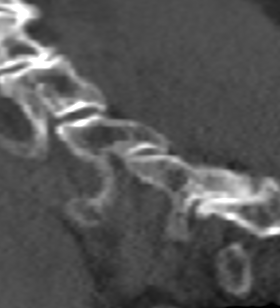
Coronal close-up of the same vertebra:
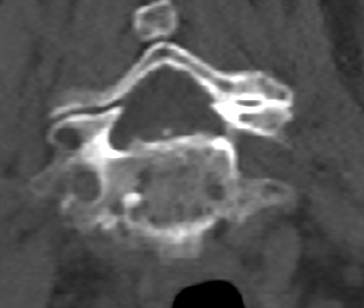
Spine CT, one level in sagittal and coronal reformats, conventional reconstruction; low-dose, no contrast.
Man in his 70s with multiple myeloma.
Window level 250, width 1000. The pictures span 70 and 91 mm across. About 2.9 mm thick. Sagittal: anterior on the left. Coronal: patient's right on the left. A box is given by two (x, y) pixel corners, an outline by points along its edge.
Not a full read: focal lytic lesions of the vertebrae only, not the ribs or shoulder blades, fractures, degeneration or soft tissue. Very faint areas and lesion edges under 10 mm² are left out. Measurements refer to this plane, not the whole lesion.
Region: cervical and thoracic spine.
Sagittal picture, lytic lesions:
Osteolytic lesion, 6 x 4 mm, at (47, 76)-(69, 92).
Osteolytic lesion, 8 x 5 mm, at (86, 129)-(116, 147).
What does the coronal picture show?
- Osteolytic lesion, 6 x 5 mm, at (58, 131)-(80, 149).
- Osteolytic lesion, 6 x 4 mm, at (203, 177)-(221, 199).
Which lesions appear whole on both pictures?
Sagittal (86, 129)-(116, 147) matches coronal (58, 131)-(80, 149).